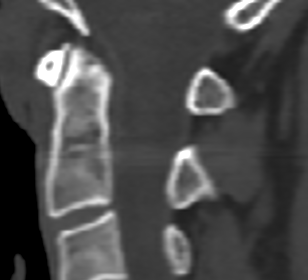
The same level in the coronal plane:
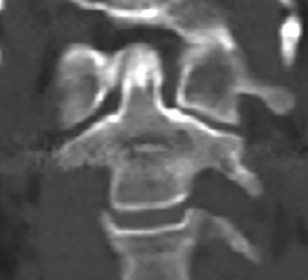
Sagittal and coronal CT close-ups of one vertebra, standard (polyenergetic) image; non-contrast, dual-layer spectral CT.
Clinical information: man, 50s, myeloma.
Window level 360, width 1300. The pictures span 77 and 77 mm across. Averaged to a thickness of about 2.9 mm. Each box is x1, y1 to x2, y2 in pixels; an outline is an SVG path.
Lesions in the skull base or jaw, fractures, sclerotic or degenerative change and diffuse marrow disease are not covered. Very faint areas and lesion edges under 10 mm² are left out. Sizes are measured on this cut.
Region: cervical spine.
Centered on C2. Neighbors in view: C1 and C3.
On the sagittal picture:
| Label | Size on this cut | Position |
|---|---|---|
| osteolytic lesion | 10 x 3 mm | outline M94 130L99 131L94 143L62 144L67 137H78Z |
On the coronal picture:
| Finding | Size | Location |
|---|---|---|
| osteolytic lesion | 10 x 4 mm | outline M147 134L162 137L164 141L137 143L132 153L124 144L132 137Z |
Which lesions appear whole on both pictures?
The lesion at x1=62 y1=130 x2=99 y2=145 (sagittal) is the one at x1=124 y1=134 x2=164 y2=153 (coronal).